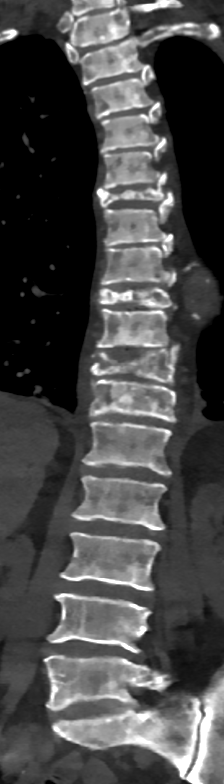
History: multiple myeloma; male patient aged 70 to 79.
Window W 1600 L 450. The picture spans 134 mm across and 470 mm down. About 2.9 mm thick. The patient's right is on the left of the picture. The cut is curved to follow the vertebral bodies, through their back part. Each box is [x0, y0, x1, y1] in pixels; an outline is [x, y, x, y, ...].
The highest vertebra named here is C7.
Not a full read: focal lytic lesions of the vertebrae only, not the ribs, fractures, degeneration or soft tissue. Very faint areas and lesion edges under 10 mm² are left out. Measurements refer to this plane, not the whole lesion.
Spine CT, coronal reformat, 40 keV virtual monoenergetic image; unenhanced low-dose dual-energy scan.
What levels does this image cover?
Levels shown: C7 to L5.
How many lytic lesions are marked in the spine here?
Ten lytic lesions.
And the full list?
0.5 x 0.3 cm lytic lesion, at [115, 14, 120, 21].
0.6 x 0.4 cm lytic lesion, at [100, 103, 108, 111].
0.5 x 0.3 cm lytic lesion, in 2 parts (size of the first), [108, 165, 113, 173] and [115, 158, 120, 165].
0.6 x 0.5 cm lytic lesion, at [112, 252, 120, 260].
0.5 x 0.3 cm lytic lesion, at [152, 293, 160, 298].
1.2 x 0.6 cm lytic lesion, at [108, 315, 117, 333].
0.9 x 0.6 cm lytic lesion, at [97, 357, 109, 368].
0.9 x 0.4 cm lytic lesion, at [159, 357, 166, 370].
0.7 x 0.5 cm lytic lesion, at [103, 391, 110, 402].
1.1 x 0.6 cm lytic lesion, at [154, 392, 164, 408].